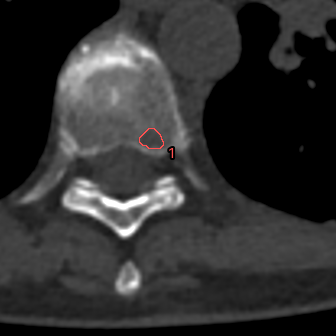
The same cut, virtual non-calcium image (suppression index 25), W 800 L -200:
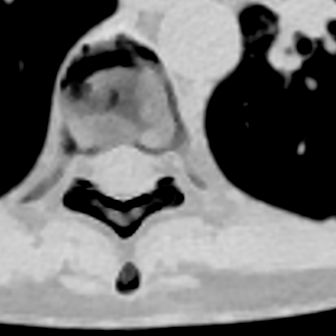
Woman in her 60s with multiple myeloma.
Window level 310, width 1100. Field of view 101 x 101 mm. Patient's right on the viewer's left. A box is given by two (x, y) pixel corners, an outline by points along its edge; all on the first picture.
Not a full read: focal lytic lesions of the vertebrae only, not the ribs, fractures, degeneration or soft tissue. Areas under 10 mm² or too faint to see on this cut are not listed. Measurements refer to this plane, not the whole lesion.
First image: spine CT, axial close-up, conventional image; non-contrast, dual-layer spectral CT.
The slice lies in the thoracic spine.
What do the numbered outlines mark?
1. Focal osteolytic lesion, 0.7 x 0.5 cm, at (140, 129)-(162, 147).